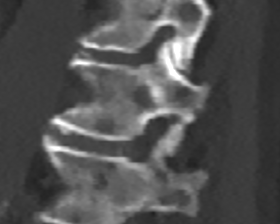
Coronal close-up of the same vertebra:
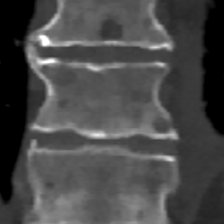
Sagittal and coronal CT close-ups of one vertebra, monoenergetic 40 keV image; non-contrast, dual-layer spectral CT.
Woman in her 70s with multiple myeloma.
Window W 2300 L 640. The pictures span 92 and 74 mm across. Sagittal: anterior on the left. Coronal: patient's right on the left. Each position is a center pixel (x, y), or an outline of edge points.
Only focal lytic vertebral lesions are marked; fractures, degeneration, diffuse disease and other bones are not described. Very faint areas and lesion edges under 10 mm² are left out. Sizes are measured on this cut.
Region: thoracic spine.
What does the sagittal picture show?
Osteolytic lesion, 6 mm, at center (105, 126).
Osteolytic lesion, 8 mm, at center (141, 96).
Osteolytic lesion, 5 mm, at center (101, 181).
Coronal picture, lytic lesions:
Osteolytic lesion, 8 mm, at center (110, 29).
Osteolytic lesion, 7 mm, at center (141, 96).
Osteolytic lesion, 6 mm, at center (161, 125).
Osteolytic lesion, 6 mm, at center (153, 185).
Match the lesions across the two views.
Sagittal center (105, 126) matches coronal center (161, 125); AP 6 mm, transverse 6 mm, craniocaudal 5 mm.
The lesion at center (101, 181) (sagittal) is the one at center (153, 185) (coronal): 4 mm front to back, 5 mm side to side, 5 mm tall.